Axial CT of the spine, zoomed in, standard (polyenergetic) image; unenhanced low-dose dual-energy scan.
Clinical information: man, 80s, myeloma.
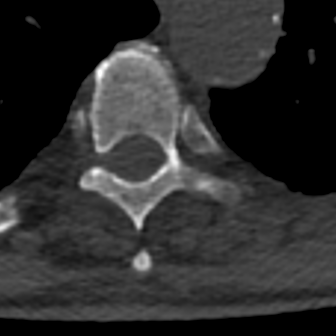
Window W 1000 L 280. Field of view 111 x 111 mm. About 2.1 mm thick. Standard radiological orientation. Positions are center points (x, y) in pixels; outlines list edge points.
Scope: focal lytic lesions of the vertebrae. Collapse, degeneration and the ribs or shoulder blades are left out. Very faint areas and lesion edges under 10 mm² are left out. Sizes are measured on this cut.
The slice lies in the thoracic spine.
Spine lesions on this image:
No focal lytic lesion is marked on this image.